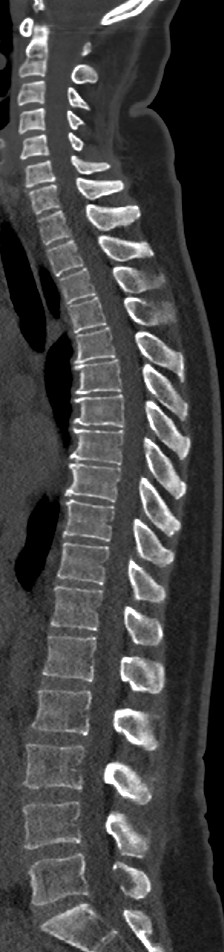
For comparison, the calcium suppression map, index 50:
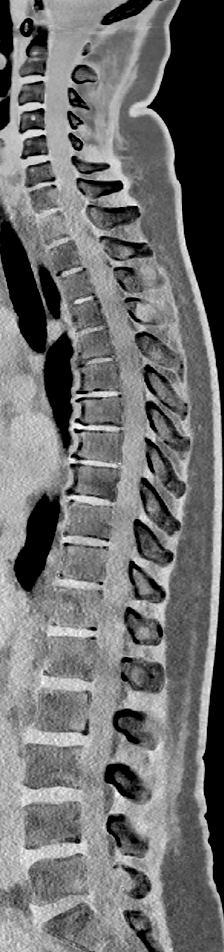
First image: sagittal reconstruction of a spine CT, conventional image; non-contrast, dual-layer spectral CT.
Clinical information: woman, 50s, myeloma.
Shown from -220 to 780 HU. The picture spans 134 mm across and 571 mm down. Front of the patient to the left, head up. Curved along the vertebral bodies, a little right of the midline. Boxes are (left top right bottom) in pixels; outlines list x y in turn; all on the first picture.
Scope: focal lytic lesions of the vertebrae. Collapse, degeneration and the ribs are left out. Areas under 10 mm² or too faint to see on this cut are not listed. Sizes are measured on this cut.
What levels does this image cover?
Vertebrae in view: C1 to L5.
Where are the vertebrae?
C1: (20 18 88 55)
C2: (18 26 97 83)
C3: (17 80 88 109)
C4: (18 108 83 132)
C5: (20 132 83 159)
C6: (26 155 109 187)
C7: (29 178 123 213)
T1: (38 204 140 244)
T2: (48 236 152 275)
T3: (60 267 160 303)
T4: (69 298 172 332)
T5: (76 328 183 380)
T6: (76 359 187 416)
T7: (75 394 189 458)
T8: (71 429 185 498)
T9: (66 464 180 535)
T10: (63 500 174 566)
T11: (57 543 165 602)
T12: (51 587 163 645)
L1: (43 637 163 692)
L2: (32 690 157 750)
L3: (23 745 151 803)
L4: (23 802 148 857)
L5: (29 853 149 904)
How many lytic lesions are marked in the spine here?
Three lytic lesions.
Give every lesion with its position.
- 12 x 8 mm lytic lesion, at (136 304 149 320).
- 13 x 9 mm lytic lesion, at (69 712 85 727).
- 8 x 7 mm lytic lesion, at (72 877 83 889).